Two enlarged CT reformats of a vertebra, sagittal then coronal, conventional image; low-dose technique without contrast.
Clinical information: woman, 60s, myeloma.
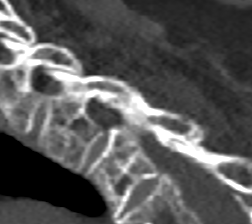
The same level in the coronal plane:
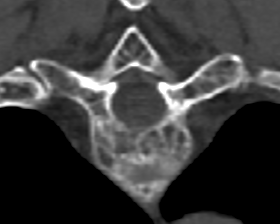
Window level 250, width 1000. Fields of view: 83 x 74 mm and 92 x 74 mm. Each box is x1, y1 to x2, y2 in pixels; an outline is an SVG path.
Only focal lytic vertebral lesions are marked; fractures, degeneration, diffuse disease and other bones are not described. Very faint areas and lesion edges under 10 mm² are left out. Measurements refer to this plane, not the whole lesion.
Cervical and thoracic spine.
The pictures are centered on T2. Neighbors in view: C7, T1, T3 and T4.
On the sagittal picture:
Lytic lesion, 6 x 4 mm, at x1=70 y1=119 x2=87 y2=131.
Lytic lesion, 7 x 4 mm, seen as 2 separate areas, of which the first was measured, x1=115 y1=176 x2=131 y2=194 and x1=106 y1=158 x2=113 y2=173.
Lytic lesion, partly visible, at x1=154 y1=207 x2=177 y2=223.
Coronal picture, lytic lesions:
Lytic lesion, 7 x 3 mm, seen as 2 separate areas, of which the first was measured, x1=98 y1=148 x2=111 y2=165 and x1=115 y1=141 x2=129 y2=152.
Lytic lesion, 4 x 3 mm, at x1=163 y1=125 x2=173 y2=138.
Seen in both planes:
The lesion at x1=70 y1=119 x2=87 y2=131 (sagittal) is the one at x1=163 y1=125 x2=173 y2=138 (coronal).